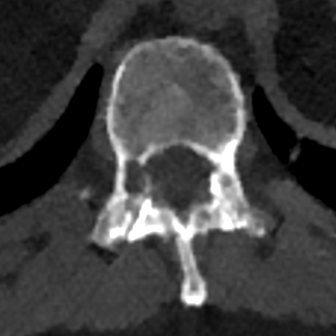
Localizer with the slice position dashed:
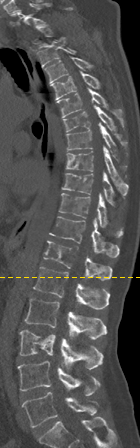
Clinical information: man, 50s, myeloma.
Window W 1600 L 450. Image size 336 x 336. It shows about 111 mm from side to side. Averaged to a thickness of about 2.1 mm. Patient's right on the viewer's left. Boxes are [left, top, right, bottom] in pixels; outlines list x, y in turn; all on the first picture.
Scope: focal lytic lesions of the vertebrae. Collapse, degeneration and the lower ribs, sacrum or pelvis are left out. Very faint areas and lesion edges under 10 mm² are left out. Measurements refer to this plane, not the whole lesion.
Top picture: axial CT of the spine, zoomed in, virtual monoenergetic reconstruction at 40 keV; low-dose, no contrast.
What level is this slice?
Levels in the slice: T12 and L1.
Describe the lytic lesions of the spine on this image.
Focal lytic lesion, 11 mm, at [125, 160, 142, 192].